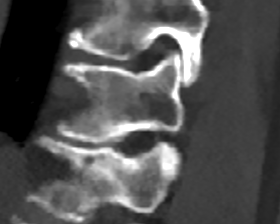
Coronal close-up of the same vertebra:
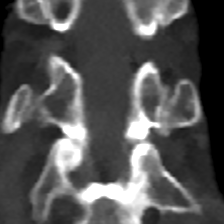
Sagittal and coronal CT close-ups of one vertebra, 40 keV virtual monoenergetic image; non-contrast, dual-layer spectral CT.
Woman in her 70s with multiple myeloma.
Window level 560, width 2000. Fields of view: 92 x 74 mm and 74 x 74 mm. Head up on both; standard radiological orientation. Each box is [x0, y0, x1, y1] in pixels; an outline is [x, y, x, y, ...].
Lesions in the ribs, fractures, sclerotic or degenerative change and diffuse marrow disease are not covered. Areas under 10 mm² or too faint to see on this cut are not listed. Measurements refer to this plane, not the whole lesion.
The pictures show the thoracic spine.
Centered on T11. Also in view: T10 and T12.
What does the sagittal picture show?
Focal osteolytic lesion, 2.1 x 0.6 cm, at [130, 3, 193, 21]. Focal osteolytic lesion, 1.6 x 0.9 cm, at [126, 93, 174, 123].
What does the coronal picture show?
0.6 x 0.4 cm focal osteolytic lesion, at [55, 2, 69, 18]. 0.8 x 0.7 cm focal osteolytic lesion, at [45, 93, 66, 117].
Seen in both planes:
Sagittal [130, 3, 193, 21] matches coronal [55, 2, 69, 18]; AP 21 mm, transverse 5 mm, craniocaudal 6 mm.
The lesion at [126, 93, 174, 123] (sagittal) is the one at [45, 93, 66, 117] (coronal): 16 mm front to back, 7 mm side to side, 10 mm tall.